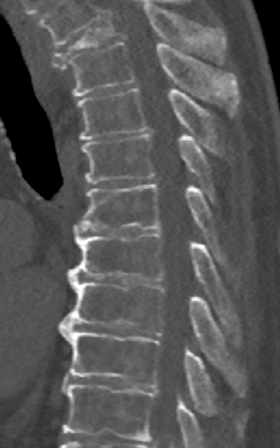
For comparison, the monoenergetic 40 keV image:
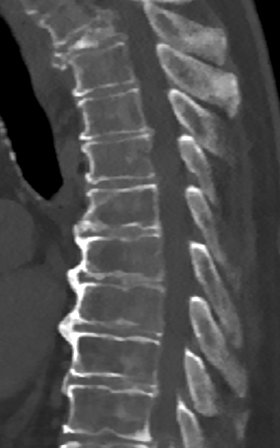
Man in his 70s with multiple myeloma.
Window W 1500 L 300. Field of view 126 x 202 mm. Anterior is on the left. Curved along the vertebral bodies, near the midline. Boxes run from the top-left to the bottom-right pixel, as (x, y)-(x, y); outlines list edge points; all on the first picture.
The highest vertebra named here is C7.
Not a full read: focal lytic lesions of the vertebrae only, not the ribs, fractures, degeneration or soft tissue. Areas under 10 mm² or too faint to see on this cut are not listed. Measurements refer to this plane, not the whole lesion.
First image: sagittal CT reformat of the spine, conventional reconstruction; low-dose technique without contrast.
Vertebrae in view: C7 to T11.
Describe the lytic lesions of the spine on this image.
11 x 6 mm focal lytic lesion, at (90, 293)-(102, 317). 12 x 7 mm focal lytic lesion, at (79, 337)-(101, 353). Focal lytic lesion, 6 x 4 mm, at (105, 397)-(114, 408).
In all, three focal lytic lesions on this image.